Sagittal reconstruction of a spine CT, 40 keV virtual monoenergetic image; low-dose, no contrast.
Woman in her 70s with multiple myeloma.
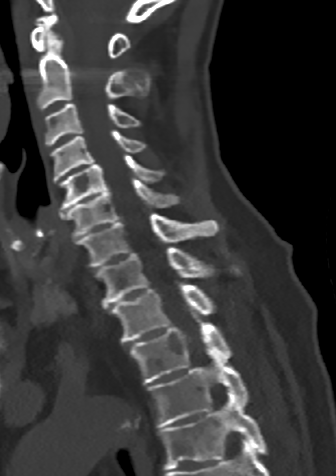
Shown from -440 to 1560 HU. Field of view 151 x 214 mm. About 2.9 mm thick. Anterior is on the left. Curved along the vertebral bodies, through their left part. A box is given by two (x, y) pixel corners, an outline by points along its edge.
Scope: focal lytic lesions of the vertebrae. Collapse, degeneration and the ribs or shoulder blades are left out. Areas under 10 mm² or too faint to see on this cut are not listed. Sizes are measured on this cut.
Vertebrae in view: C1 to T6.
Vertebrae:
C1: (30, 18)-(129, 57); C2: (37, 18)-(151, 108); C3: (45, 103)-(140, 143); C4: (52, 131)-(144, 179); C5: (61, 155)-(163, 208); C6: (61, 180)-(178, 237); C7: (78, 214)-(218, 267); T1: (98, 248)-(205, 307); T2: (112, 284)-(213, 340); T3: (130, 322)-(231, 382); T4: (148, 351)-(246, 426); T5: (161, 395)-(266, 468); T6: (165, 441)-(269, 475)
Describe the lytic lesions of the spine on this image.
8 x 6 mm lytic lesion, at (76, 174)-(88, 191). Lytic lesion, 6 x 5 mm, at (115, 276)-(126, 288). Lytic lesion, 10 x 6 mm, at (169, 332)-(181, 353). Lytic lesion, 11 x 7 mm, at (171, 439)-(192, 456).
In all, four lytic lesions on this image.